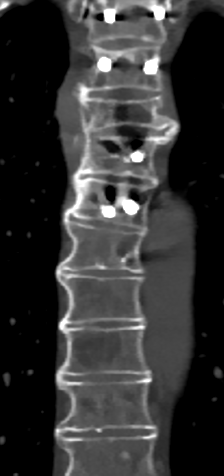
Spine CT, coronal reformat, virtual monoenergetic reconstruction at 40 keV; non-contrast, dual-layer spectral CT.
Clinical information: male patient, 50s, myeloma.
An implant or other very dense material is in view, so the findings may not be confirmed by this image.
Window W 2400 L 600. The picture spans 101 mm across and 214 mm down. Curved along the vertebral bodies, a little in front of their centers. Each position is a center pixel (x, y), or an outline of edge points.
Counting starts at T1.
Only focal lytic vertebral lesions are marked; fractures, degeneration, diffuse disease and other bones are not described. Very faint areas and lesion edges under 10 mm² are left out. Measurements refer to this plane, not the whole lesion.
The image shows T1 to T10.
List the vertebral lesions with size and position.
| Label | Size on this cut | Position |
|---|---|---|
| focal osteolytic lesion | 1.8 x 0.8 cm | center (132, 113) |
| focal osteolytic lesion | 2.2 x 1.4 cm | center (97, 350) |
| focal osteolytic lesion | 0.8 x 0.4 cm | center (88, 405) |
| focal osteolytic lesion | partly shown | center (135, 465) |